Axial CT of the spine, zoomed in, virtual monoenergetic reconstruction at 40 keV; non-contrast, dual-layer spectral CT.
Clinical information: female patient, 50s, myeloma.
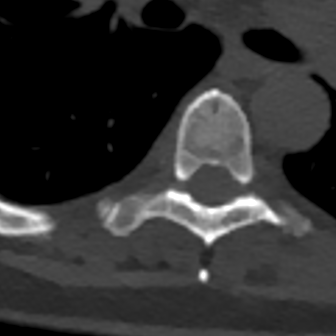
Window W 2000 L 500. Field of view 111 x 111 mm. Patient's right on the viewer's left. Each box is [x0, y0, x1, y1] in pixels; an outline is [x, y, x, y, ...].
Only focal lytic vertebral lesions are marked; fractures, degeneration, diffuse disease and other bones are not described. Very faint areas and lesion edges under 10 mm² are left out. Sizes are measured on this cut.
The slice lies in the thoracic spine.
Lesions:
- Lytic lesion, 6 x 3 mm, at [230, 139, 243, 154].